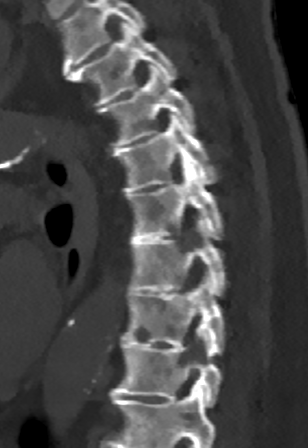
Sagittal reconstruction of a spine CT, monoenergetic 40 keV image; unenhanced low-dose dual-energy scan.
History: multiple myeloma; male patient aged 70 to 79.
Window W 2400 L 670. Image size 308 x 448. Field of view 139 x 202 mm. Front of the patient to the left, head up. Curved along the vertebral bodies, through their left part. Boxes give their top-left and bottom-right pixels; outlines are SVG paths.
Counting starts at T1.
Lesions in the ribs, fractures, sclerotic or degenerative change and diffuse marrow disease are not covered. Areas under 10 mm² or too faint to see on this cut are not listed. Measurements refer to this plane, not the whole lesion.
Vertebrae in view: T1 to T10.
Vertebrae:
T1: x1=46 y1=0 x2=75 y2=18
T2: x1=59 y1=0 x2=145 y2=74
T3: x1=68 y1=24 x2=176 y2=104
T4: x1=101 y1=66 x2=195 y2=144
T5: x1=114 y1=116 x2=212 y2=191
T6: x1=129 y1=162 x2=221 y2=239
T7: x1=131 y1=222 x2=223 y2=293
T8: x1=123 y1=275 x2=223 y2=354
T9: x1=111 y1=333 x2=221 y2=406
T10: x1=106 y1=385 x2=212 y2=447
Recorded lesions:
[{"label": "lytic lesion", "size": "0.7 x 0.4 cm", "location": "x1=109 y1=64 x2=121 y2=78"},
{"label": "lytic lesion", "size": "0.9 x 0.6 cm", "location": "x1=146 y1=202 x2=164 y2=219"},
{"label": "lytic lesion", "size": "0.4 x 0.3 cm", "location": "x1=168 y1=224 x2=175 y2=231"},
{"label": "lytic lesion", "size": "0.7 x 0.6 cm", "location": "x1=137 y1=327 x2=149 y2=340"},
{"label": "lytic lesion", "size": "1.0 x 0.4 cm", "location": "x1=146 y1=298 x2=165 y2=310"},
{"label": "lytic lesion", "size": "0.6 x 0.5 cm", "location": "x1=179 y1=353 x2=191 y2=365"}]